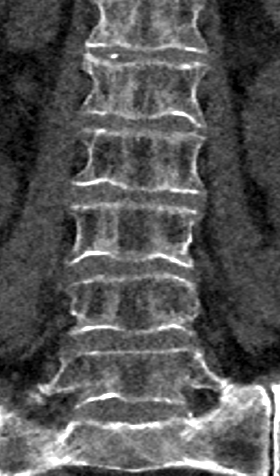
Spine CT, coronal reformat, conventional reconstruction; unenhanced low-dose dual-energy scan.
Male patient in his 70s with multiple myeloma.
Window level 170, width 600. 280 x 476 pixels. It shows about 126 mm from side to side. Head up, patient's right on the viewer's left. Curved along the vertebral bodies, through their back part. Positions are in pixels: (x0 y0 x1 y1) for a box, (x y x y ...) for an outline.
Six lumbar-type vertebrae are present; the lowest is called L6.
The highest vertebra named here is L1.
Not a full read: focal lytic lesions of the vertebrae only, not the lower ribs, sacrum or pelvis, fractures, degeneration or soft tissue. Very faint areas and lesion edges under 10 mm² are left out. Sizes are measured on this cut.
Vertebrae in view: L1 to L6.
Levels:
L1: (85 0 206 51)
L2: (83 54 207 125)
L3: (72 130 203 193)
L4: (69 202 199 265)
L5: (68 273 199 332)
L6: (40 348 225 401)
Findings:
8 by 3 mm lytic lesion, at (178 79 193 86).
13 by 6 mm lytic lesion, at (179 145 192 172).
21 by 13 mm lytic lesion, in 3 parts (size of the first), (119 209 148 249), (81 220 93 248) and (164 215 182 237).
16 by 12 mm lytic lesion, at (77 283 104 315).
22 by 16 mm lytic lesion, at (116 285 151 330).
9 by 4 mm lytic lesion, at (68 356 84 368).
15 by 12 mm lytic lesion, at (120 364 147 393).
5 by 3 mm lytic lesion, at (181 356 190 363).